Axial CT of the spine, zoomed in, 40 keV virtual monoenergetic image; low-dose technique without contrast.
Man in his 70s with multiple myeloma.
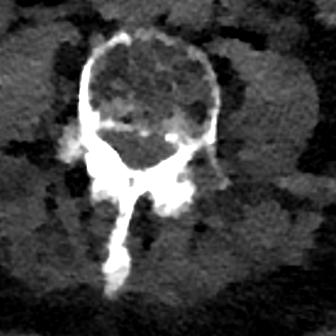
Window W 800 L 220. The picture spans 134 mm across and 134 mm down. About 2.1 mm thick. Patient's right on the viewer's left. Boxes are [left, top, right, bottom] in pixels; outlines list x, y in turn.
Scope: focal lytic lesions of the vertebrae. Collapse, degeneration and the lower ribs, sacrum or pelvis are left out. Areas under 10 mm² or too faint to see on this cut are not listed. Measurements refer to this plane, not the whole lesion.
The slice lies in the lumbar spine.
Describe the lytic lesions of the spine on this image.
28 x 15 mm focal lytic lesion, outline [118, 43, 123, 44, 128, 50, 128, 71, 133, 77, 133, 84, 129, 86, 119, 79, 113, 79, 111, 86, 120, 90, 123, 95, 115, 96, 110, 101, 103, 99, 97, 107, 93, 108, 90, 103, 92, 98, 90, 83, 94, 81, 95, 75, 104, 68, 107, 54]. Focal lytic lesion, 6 x 4 mm, at [187, 62, 201, 72]. Focal lytic lesion, 10 x 8 mm, at [187, 100, 206, 123].
In all, three focal lytic lesions on this image. Largest: 28 x 15 mm.